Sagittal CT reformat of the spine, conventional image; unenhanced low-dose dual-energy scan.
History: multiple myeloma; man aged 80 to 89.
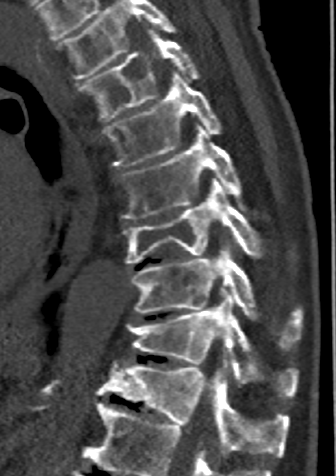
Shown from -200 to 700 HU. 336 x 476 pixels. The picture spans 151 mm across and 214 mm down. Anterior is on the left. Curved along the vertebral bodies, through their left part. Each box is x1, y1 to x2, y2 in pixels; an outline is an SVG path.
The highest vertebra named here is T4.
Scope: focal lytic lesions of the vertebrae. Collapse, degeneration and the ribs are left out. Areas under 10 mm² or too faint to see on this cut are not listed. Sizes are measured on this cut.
The image shows T4 to L1.
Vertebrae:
T4: x1=36 y1=0 x2=98 y2=38; T5: x1=58 y1=0 x2=174 y2=78; T6: x1=80 y1=31 x2=196 y2=119; T7: x1=104 y1=73 x2=220 y2=166; T8: x1=120 y1=126 x2=240 y2=219; T9: x1=124 y1=180 x2=261 y2=263; T10: x1=132 y1=248 x2=300 y2=347; T11: x1=128 y1=294 x2=296 y2=395; T12: x1=98 y1=364 x2=287 y2=456; L1: x1=84 y1=404 x2=270 y2=475
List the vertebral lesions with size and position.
Partly shown osteolytic lesion, at x1=54 y1=0 x2=66 y2=12. Partly shown osteolytic lesion, at x1=80 y1=0 x2=94 y2=12. 10 mm osteolytic lesion, at x1=78 y1=36 x2=94 y2=55. Osteolytic lesion, 12 mm, outline M115 82L125 87L130 94L128 101L118 106H112L110 104L106 93V89Z. 11 mm osteolytic lesion, outline M133 58H141L146 68L144 77L138 80H130L123 74V68L126 67Z. Osteolytic lesion, 10 mm, at x1=115 y1=130 x2=126 y2=150. Osteolytic lesion, 17 mm, outline M137 122L146 123L144 133L147 134L146 136L150 141H153V144L158 141L161 142L158 149L148 152L140 145L137 141L138 138L130 129V126Z. Osteolytic lesion, 9 mm, at x1=147 y1=190 x2=163 y2=209. Osteolytic lesion, 26 mm, outline M183 221H186L192 229L194 238L191 244L169 234L150 244L143 250L138 249V236L141 231L165 229Z. 5 mm osteolytic lesion, at x1=169 y1=267 x2=179 y2=276. 8 mm osteolytic lesion, at x1=112 y1=435 x2=127 y2=447.
Summary: eleven osteolytic lesions.